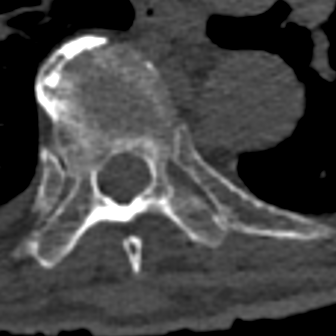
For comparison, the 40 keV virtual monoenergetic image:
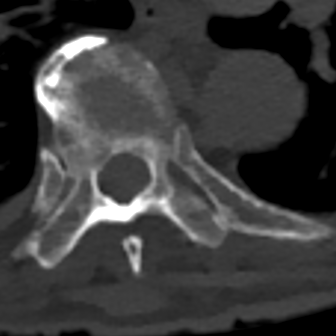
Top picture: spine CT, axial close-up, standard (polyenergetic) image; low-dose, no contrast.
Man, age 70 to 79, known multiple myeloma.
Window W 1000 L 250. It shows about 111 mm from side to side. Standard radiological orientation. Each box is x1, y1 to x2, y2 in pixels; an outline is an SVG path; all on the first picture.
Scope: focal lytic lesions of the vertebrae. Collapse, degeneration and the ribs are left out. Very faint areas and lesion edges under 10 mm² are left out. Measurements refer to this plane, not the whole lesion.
Thoracic spine.
Levels in the slice: T7 and T8.
Recorded lesions:
No lytic lesion was outlined on this cut.